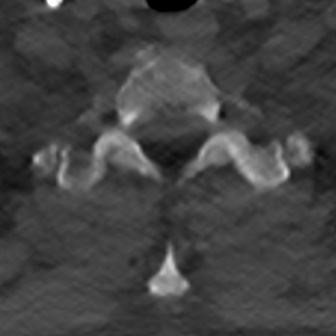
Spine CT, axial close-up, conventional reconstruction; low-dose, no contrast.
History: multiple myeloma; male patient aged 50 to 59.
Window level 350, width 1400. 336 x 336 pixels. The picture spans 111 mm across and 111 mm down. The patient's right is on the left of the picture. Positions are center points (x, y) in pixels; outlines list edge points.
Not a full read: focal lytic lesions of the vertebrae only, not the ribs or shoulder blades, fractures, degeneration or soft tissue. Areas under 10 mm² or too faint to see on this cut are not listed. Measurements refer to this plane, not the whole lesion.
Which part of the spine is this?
The slice lies in the cervical and thoracic spine.
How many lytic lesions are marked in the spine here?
No lytic lesion is recorded on this cut.